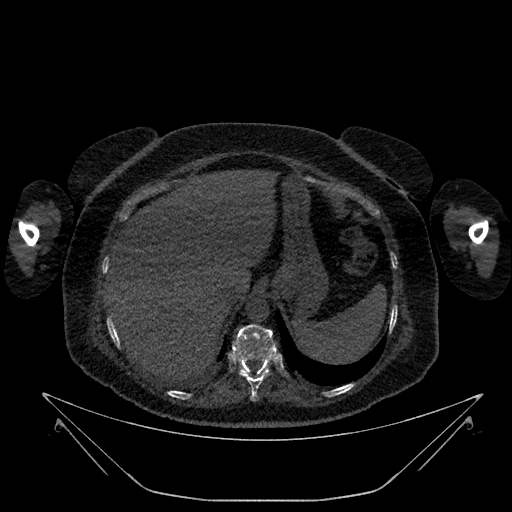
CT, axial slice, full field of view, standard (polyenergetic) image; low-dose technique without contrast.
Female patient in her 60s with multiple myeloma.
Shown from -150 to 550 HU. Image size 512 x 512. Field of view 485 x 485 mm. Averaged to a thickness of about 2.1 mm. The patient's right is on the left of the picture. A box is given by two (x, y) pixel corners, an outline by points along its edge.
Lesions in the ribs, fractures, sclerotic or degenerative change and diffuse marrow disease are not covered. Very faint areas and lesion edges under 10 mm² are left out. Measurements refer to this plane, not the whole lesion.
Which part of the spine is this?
Region: thoracic spine.
The slice cuts parts of T10 and T11.
T11 lies at (232, 325)-(275, 373).
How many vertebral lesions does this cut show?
No lytic lesion is recorded on this cut.